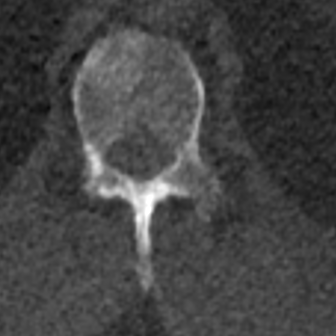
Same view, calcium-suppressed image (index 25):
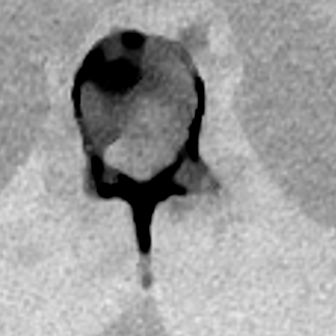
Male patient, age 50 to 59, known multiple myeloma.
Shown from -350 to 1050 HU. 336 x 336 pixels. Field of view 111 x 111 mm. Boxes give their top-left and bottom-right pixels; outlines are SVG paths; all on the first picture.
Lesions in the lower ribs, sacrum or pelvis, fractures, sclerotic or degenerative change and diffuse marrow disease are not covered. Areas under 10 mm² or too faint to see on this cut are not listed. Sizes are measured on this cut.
Top picture: axial CT slice, enlarged on the vertebra, standard (polyenergetic) image; non-contrast, dual-layer spectral CT.
The slice lies in the lumbar spine.
Level: L1.
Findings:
No lytic lesion was outlined on this cut.